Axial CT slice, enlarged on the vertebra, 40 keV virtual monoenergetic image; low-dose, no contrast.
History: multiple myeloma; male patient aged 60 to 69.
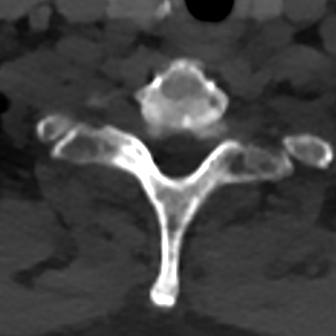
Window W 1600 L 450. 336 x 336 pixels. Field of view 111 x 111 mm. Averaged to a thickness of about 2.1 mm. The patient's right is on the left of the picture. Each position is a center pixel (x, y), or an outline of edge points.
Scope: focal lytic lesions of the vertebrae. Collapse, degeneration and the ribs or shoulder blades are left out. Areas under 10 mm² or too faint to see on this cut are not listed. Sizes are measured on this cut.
The slice lies in the cervical and thoracic spine.
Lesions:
| Finding | Size | Location |
|---|---|---|
| focal lytic lesion | 13 x 9 mm | center (181, 84) |